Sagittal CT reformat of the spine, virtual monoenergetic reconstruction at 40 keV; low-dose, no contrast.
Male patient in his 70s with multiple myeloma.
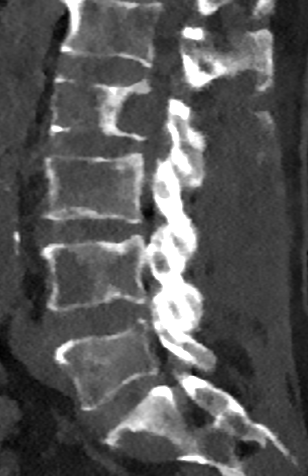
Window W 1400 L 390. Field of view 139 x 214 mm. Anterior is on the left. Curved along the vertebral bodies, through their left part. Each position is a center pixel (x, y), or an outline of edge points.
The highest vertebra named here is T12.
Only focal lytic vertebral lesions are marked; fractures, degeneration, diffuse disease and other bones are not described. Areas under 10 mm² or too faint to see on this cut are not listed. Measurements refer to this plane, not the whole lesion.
The image shows T12 to L5.
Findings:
Osteolytic lesion, 11 x 9 mm, at center (142, 19). 24 x 20 mm osteolytic lesion, seen as 2 separate areas, of which the first was measured, outline (66, 82) (75, 86) (88, 86) (97, 91) (95, 94) (97, 103) (94, 107) (98, 114) (96, 123) (71, 123) (68, 125) (58, 123) (59, 109) (55, 103) (59, 84) and center (130, 113). Osteolytic lesion, 30 x 16 mm, outline (78, 161) (85, 161) (89, 165) (108, 162) (111, 168) (120, 175) (114, 178) (110, 184) (104, 183) (90, 189) (77, 191) (77, 198) (72, 192) (69, 192) (67, 196) (70, 200) (59, 200) (62, 186) (57, 171). Osteolytic lesion, 26 x 17 mm, seen as 2 separate areas, of which the first was measured, outline (64, 249) (75, 254) (78, 264) (87, 265) (87, 272) (93, 280) (93, 288) (89, 297) (83, 302) (76, 301) (64, 305) (58, 303) (59, 284) (55, 266) (56, 258) and center (122, 272).
Summary: four osteolytic lesions. The largest measures 30 x 16 mm.